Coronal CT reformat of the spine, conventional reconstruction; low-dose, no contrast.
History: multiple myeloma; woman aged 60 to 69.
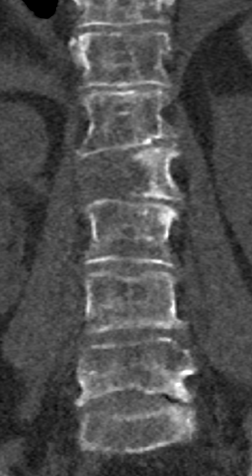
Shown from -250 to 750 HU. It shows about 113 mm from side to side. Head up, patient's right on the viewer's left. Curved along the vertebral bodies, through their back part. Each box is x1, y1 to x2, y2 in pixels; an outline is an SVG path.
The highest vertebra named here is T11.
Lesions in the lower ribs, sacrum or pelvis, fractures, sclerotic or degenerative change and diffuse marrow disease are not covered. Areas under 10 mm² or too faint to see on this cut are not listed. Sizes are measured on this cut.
Vertebrae in view: T11 to L5.
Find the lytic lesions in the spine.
Partly visible lytic lesion, at x1=141 y1=0 x2=171 y2=18; mean about 80 HU. Lytic lesion, 1.4 x 0.6 cm, at x1=140 y1=46 x2=154 y2=74; mean about 30 HU. 1.4 x 0.8 cm lytic lesion, at x1=98 y1=204 x2=116 y2=232; mean about 50 HU. Lytic lesion, 1.0 x 0.7 cm, at x1=166 y1=346 x2=182 y2=367; mean about 30 HU.
Total: four lytic lesions.